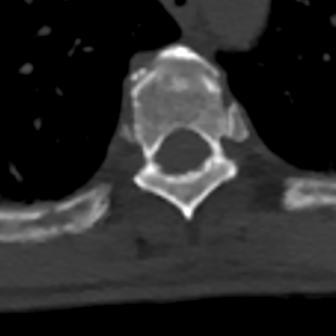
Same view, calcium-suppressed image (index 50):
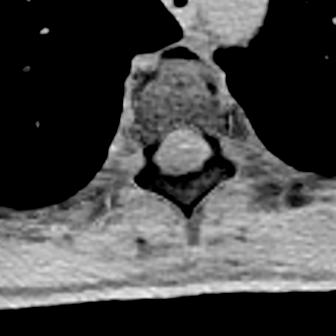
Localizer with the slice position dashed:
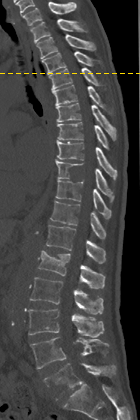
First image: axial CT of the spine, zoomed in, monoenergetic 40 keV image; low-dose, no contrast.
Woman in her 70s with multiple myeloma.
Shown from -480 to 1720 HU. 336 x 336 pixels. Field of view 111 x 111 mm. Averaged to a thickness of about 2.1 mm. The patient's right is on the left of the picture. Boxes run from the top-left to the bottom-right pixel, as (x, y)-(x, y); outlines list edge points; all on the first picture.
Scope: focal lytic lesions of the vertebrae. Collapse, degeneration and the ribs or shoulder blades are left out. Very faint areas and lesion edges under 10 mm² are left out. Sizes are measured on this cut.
Levels in the slice: T3 and T4.
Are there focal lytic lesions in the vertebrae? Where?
No lytic lesion is recorded on this cut.